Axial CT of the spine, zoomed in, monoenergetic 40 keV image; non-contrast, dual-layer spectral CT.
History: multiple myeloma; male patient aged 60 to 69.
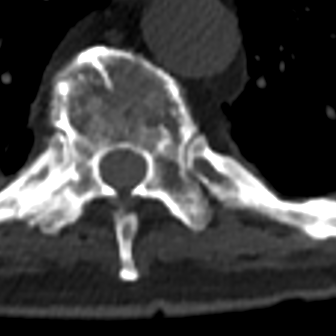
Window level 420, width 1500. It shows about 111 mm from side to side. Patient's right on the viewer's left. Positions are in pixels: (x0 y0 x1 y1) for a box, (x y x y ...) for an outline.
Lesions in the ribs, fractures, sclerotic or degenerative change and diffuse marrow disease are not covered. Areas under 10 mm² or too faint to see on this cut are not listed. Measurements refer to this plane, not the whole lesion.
Thoracic spine.
The slice cuts parts of T9 and T10.
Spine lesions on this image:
3.5 x 2.0 cm focal osteolytic lesion, outline (120 59 127 59 139 66 141 81 146 78 156 82 160 91 149 91 143 97 142 105 148 108 150 114 161 115 164 102 168 103 166 110 178 123 177 142 162 123 148 126 144 115 136 119 130 117 127 104 124 115 121 109 111 109 106 113 103 109 99 112 102 99 93 92 93 87 103 86 106 91 113 90 114 82 105 66 112 66 114 60).
Total: one focal osteolytic lesion.